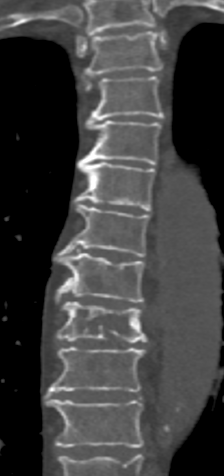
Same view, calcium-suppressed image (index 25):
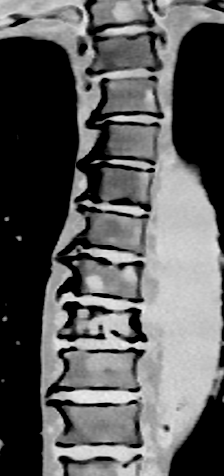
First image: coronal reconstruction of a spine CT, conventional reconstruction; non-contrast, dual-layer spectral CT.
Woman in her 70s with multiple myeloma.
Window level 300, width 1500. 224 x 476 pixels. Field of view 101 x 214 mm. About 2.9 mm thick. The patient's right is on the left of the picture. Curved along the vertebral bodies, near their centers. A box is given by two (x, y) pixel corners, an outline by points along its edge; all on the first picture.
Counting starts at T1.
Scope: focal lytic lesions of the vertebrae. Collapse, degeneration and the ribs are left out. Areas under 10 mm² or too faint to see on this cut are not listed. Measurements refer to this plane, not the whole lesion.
Levels shown: T1 to T11.
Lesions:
- 9 x 7 mm focal osteolytic lesion, at (114, 3)-(133, 19).
- 4 x 4 mm focal osteolytic lesion, at (133, 227)-(141, 236).
- 9 x 7 mm focal osteolytic lesion, at (85, 275)-(102, 292).
- 8 x 5 mm focal osteolytic lesion, at (124, 266)-(136, 282).
- 25 x 11 mm focal osteolytic lesion, at (77, 310)-(130, 336).
- 16 x 8 mm focal osteolytic lesion, at (85, 353)-(119, 371).
- Partly shown focal osteolytic lesion, at (112, 464)-(134, 475).